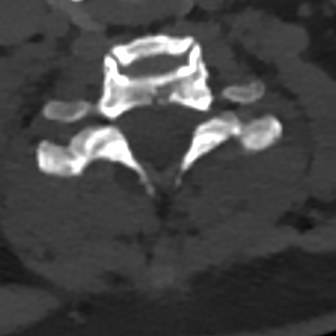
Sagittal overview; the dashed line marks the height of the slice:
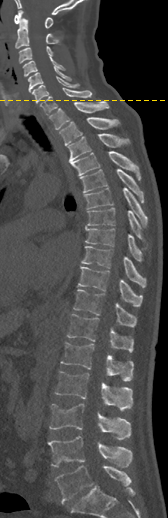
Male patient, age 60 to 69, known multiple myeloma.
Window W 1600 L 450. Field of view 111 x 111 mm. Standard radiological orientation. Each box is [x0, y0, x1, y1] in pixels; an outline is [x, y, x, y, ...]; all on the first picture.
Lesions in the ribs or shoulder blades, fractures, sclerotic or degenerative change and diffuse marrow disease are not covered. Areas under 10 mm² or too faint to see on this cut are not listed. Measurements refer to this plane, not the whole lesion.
Top picture: axial CT slice, enlarged on the vertebra, 40 keV virtual monoenergetic image; low-dose, no contrast.
Levels in the slice: C6, C7 and T1.
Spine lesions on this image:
[{"label": "focal osteolytic lesion", "size": "11 x 5 mm", "location": "[152, 81, 179, 101]"}]